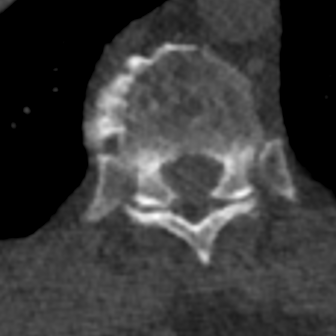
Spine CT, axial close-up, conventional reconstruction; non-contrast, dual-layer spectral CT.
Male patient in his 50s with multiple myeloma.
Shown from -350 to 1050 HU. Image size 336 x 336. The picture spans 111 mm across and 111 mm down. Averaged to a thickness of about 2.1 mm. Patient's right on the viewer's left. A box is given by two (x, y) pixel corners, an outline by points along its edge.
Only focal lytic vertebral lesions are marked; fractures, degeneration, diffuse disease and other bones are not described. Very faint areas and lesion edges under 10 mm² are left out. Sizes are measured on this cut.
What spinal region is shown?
The slice lies in the thoracic spine.
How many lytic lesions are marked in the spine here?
Three osteolytic lesions.
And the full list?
11 x 6 mm osteolytic lesion, outline (146, 71) (153, 82) (158, 74) (161, 76) (159, 85) (164, 97) (162, 100) (153, 95) (153, 87) (148, 82) (138, 80).
8 x 5 mm osteolytic lesion, at (177, 98)-(199, 115).
6 x 4 mm osteolytic lesion, at (224, 89)-(235, 105).